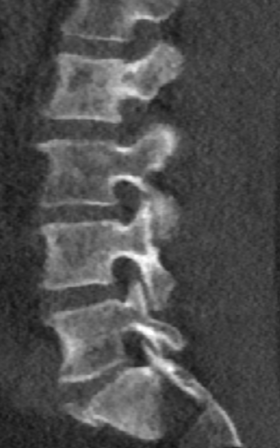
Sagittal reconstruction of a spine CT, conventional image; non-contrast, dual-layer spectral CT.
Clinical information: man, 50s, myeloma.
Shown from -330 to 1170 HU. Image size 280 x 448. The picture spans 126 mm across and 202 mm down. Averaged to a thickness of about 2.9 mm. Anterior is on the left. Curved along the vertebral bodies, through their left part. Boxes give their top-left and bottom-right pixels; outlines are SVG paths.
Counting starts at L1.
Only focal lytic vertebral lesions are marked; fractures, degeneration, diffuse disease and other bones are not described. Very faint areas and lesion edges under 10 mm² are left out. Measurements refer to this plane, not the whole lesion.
Vertebrae in view: L1 to L5.
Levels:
L1: x1=61 y1=0 x2=181 y2=41
L2: x1=41 y1=42 x2=183 y2=152
L3: x1=37 y1=125 x2=177 y2=237
L4: x1=39 y1=199 x2=174 y2=308
L5: x1=45 y1=281 x2=183 y2=383
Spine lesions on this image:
Focal osteolytic lesion, 9 mm, at x1=76 y1=65 x2=88 y2=83.
Focal osteolytic lesion, 10 mm, at x1=60 y1=176 x2=74 y2=195.